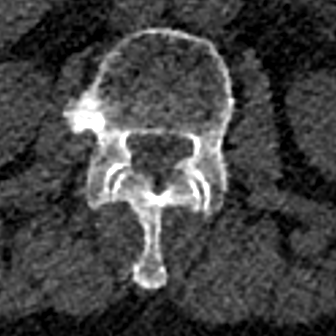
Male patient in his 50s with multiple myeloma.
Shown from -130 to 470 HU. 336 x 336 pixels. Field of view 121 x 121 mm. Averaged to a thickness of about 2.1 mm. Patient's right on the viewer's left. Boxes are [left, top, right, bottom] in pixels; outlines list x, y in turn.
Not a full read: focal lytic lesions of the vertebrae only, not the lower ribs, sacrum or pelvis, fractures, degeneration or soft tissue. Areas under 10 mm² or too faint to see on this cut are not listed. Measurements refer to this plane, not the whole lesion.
Spine CT, axial close-up, conventional image; low-dose technique without contrast.
Region: lumbar spine.
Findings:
No lytic lesion is recorded on this cut.